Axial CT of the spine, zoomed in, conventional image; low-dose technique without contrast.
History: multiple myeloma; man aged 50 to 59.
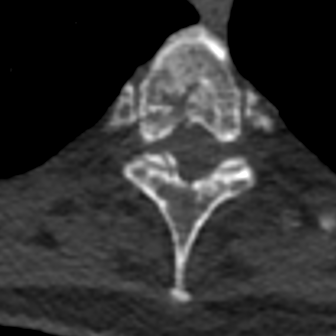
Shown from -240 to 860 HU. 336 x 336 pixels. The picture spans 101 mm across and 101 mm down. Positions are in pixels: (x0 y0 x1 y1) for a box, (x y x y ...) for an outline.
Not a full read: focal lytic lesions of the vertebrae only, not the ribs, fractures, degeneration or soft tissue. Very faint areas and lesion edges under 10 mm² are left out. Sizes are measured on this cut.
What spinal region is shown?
Thoracic spine.
The slice passes through T4.
The vertebra's cross-section is at (123 38 253 282).
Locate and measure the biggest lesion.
Focal osteolytic lesion, 0.8 x 0.7 cm, outline (164 93 173 93 177 96 187 94 187 104 180 114 173 114 172 107 163 104).